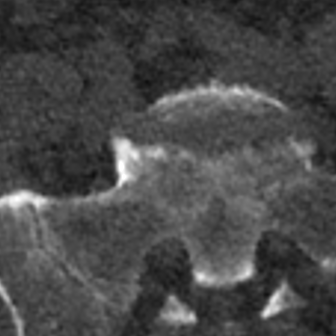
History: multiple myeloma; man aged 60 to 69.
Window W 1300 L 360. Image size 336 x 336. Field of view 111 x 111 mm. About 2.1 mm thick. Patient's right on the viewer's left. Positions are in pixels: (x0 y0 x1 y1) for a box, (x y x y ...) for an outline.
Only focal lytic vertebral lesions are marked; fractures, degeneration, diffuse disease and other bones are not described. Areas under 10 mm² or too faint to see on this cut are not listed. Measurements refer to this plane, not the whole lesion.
Spine CT, axial close-up, standard (polyenergetic) image; unenhanced low-dose dual-energy scan.
The slice lies in the lumbar spine.
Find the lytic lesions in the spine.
No focal lytic lesion is marked on this image.